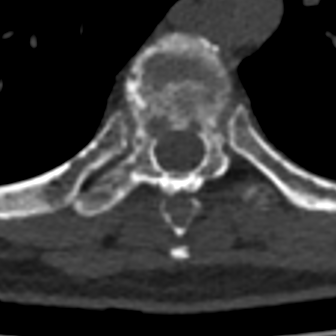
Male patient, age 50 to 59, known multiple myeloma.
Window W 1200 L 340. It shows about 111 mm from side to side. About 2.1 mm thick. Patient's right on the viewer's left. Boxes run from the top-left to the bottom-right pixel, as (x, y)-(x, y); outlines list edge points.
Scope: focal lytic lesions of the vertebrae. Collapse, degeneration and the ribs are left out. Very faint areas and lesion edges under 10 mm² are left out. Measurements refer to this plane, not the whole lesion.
Axial CT slice, enlarged on the vertebra, conventional image; low-dose, no contrast.
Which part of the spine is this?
Region: thoracic spine.
Levels in the slice: T7 and T8.
T8 lies at (77, 36)-(265, 215).
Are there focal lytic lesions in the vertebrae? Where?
7 x 5 mm focal osteolytic lesion, at (148, 119)-(167, 134).